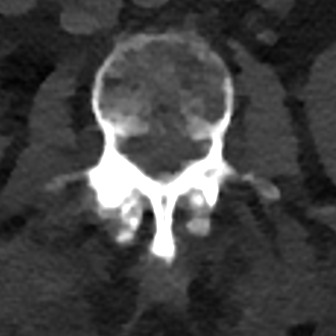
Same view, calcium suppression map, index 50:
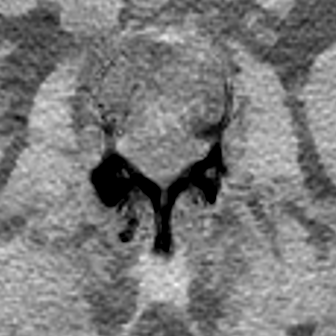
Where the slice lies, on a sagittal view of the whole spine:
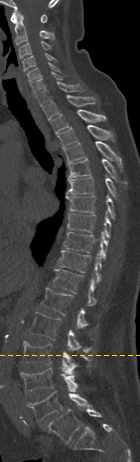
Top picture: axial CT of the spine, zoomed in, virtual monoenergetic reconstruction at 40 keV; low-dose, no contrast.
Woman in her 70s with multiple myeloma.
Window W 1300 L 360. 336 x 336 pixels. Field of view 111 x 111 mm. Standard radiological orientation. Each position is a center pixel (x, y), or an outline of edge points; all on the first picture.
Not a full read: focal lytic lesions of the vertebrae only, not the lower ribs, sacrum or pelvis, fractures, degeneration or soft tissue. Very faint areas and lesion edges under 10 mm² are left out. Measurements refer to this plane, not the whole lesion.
Levels in the slice: L1 and L2.
Recorded lesions:
Lytic lesion, 9 x 5 mm, at center (115, 85). 16 x 9 mm lytic lesion, at center (189, 66).
Summary: two lytic lesions. The largest measures 16 x 9 mm.